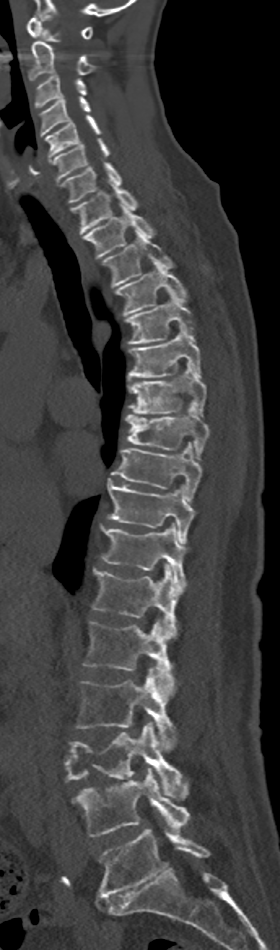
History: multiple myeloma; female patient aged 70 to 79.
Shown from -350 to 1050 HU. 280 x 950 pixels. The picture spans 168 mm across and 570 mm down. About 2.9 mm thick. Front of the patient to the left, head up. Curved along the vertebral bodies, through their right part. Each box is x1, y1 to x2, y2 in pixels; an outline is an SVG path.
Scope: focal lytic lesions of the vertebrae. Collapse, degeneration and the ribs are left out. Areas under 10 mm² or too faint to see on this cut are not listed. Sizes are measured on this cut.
Sagittal CT reformat of the spine, conventional image; low-dose, no contrast.
Vertebrae in view: C1 to L5.
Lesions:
9 x 5 mm focal osteolytic lesion, at x1=148 y1=246 x2=160 y2=257. Focal osteolytic lesion, 5 x 3 mm, at x1=166 y1=367 x2=173 y2=372. 10 x 6 mm focal osteolytic lesion, at x1=139 y1=429 x2=154 y2=441; mean about 50 HU. 19 x 16 mm focal osteolytic lesion, at x1=101 y1=693 x2=128 y2=722; mean about 30 HU. Focal osteolytic lesion, 5 x 3 mm, at x1=166 y1=729 x2=171 y2=736. 33 x 15 mm focal osteolytic lesion, outline M77 747L82 748L85 753H90L96 756L105 754L108 750H112L114 752L119 750L126 754V757L124 759L119 758L116 765L111 763L108 768H104L100 764L92 763L87 767L75 772L73 766L80 757L78 755Z; mean about 40 HU.
Total: six focal osteolytic lesions. The largest measures 33 x 15 mm.